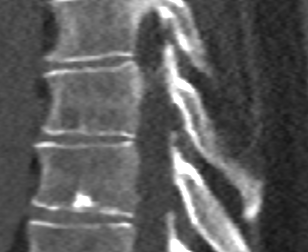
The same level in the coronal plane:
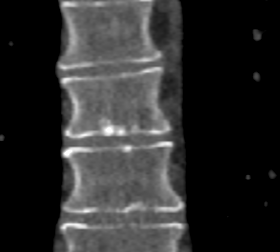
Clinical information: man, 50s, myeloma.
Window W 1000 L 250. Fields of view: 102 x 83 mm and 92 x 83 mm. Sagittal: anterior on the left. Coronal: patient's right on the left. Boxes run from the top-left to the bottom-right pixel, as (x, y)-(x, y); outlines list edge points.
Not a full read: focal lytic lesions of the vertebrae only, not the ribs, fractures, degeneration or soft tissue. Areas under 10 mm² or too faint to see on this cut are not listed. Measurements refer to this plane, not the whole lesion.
Sagittal and coronal CT close-ups of one vertebra, standard (polyenergetic) image; low-dose technique without contrast.
Thoracic spine.
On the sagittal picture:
- Focal lytic lesion, 8 mm, at (61, 109)-(78, 128).
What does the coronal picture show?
Focal lytic lesion, 7 mm, at (113, 105)-(127, 122).
Focal lytic lesion, 7 mm, at (137, 108)-(151, 128).
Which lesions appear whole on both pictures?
Sagittal (61, 109)-(78, 128) matches coronal (137, 108)-(151, 128); AP 6 mm, transverse 5 mm, craniocaudal 7 mm.